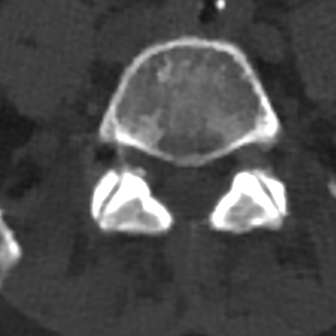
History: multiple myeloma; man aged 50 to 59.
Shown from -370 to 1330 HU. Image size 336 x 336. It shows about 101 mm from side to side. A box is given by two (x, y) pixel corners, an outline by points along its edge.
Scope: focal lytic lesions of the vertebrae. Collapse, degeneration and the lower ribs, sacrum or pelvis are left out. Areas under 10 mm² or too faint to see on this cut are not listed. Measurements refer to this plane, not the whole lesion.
Axial CT slice, enlarged on the vertebra, virtual monoenergetic reconstruction at 40 keV; low-dose, no contrast.
Lumbar spine.
The vertebra's cross-section is at (100, 39)-(279, 233).
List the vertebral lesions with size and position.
Focal osteolytic lesion, 18 by 6 mm, at (158, 136)-(218, 154).
In all, one focal osteolytic lesion on this image.